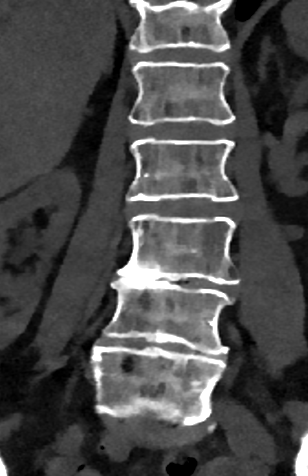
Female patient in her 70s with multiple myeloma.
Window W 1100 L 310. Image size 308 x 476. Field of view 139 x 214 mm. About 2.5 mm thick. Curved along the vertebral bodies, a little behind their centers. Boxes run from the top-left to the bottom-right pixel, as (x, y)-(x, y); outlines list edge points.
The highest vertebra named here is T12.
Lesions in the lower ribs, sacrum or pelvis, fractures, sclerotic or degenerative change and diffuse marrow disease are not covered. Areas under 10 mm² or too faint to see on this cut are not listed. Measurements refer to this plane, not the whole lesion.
Coronal reconstruction of a spine CT, virtual monoenergetic reconstruction at 40 keV; low-dose technique without contrast.
The image shows T12 to L5.
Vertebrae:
T12: (129, 0)-(231, 51); L1: (128, 62)-(234, 123); L2: (127, 138)-(238, 200); L3: (118, 215)-(238, 281); L4: (104, 279)-(230, 353); L5: (93, 347)-(223, 423)
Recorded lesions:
- 5 x 3 mm focal osteolytic lesion, at (133, 110)-(140, 119).
- 5 x 3 mm focal osteolytic lesion, at (142, 158)-(148, 169).
- 6 x 4 mm focal osteolytic lesion, at (186, 180)-(196, 189).
- 5 x 3 mm focal osteolytic lesion, at (195, 153)-(203, 162).
- 6 x 3 mm focal osteolytic lesion, at (142, 221)-(148, 232).
- 6 x 4 mm focal osteolytic lesion, at (228, 266)-(236, 278).
- 8 x 6 mm focal osteolytic lesion, at (138, 292)-(150, 308).
- 7 x 5 mm focal osteolytic lesion, at (122, 357)-(132, 371).